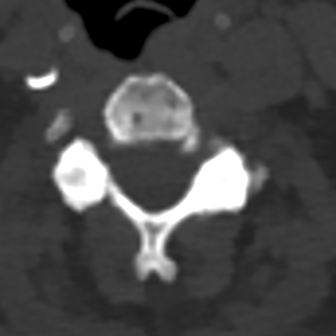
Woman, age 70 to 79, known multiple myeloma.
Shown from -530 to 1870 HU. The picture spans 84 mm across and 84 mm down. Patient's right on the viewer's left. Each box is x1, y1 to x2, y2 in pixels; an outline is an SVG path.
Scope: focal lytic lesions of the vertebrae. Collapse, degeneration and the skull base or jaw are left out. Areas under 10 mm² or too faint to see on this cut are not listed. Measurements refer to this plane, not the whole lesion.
Axial CT slice, enlarged on the vertebra, virtual monoenergetic reconstruction at 40 keV; non-contrast, dual-layer spectral CT.
Cervical spine.
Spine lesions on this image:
No focal lytic lesion is marked on this image.